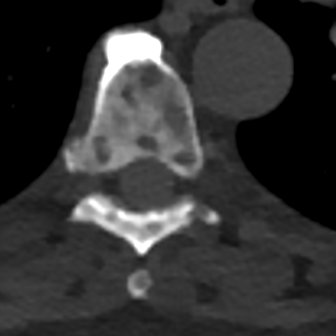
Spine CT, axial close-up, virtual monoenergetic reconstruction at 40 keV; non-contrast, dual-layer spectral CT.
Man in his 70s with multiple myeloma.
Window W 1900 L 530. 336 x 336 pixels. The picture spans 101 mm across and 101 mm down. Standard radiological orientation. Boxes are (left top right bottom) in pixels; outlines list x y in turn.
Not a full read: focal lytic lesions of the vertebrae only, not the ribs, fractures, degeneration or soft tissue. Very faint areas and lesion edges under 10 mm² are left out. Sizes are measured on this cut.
Region: thoracic spine.
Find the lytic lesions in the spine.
- 8 x 4 mm lytic lesion, at (93 136 107 161).
- 6 x 3 mm lytic lesion, at (122 85 133 103).
- 8 x 6 mm lytic lesion, at (138 65 163 87).
- 6 x 4 mm lytic lesion, at (138 136 156 150).
- 11 x 6 mm lytic lesion, at (164 99 185 135).
- 6 x 4 mm lytic lesion, at (174 153 195 165).